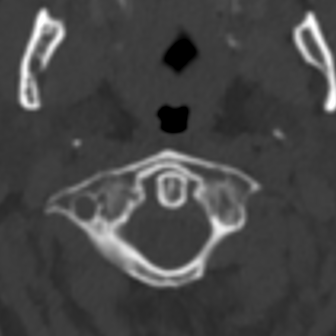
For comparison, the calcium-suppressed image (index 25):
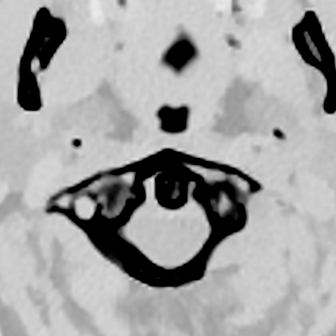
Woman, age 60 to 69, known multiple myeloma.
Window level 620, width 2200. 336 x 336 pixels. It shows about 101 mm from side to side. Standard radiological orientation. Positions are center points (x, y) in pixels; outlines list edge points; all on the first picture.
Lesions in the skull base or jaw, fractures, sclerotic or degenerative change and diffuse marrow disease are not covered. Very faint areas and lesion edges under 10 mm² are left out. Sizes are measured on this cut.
First image: axial CT slice, enlarged on the vertebra, conventional reconstruction; low-dose, no contrast.
The slice cuts parts of C1 and C2.
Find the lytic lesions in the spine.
No lytic lesion was outlined on this cut.